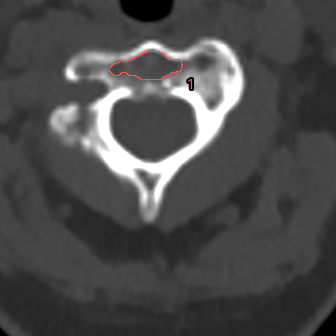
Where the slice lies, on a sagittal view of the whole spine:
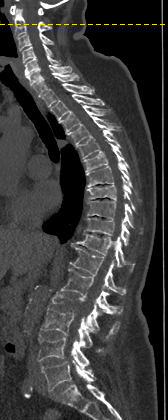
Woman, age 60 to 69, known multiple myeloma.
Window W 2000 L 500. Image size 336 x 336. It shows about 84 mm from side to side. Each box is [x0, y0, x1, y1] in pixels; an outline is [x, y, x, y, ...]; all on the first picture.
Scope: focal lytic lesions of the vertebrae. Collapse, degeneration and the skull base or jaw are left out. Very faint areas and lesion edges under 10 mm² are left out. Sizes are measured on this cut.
Top picture: transverse CT image centered on the spine, monoenergetic 40 keV image; low-dose, no contrast.
Level: C2.
C2 lies at [51, 38, 242, 220].
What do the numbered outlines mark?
1. Lytic lesion, 18 x 7 mm, outline [147, 52, 158, 52, 168, 60, 180, 61, 180, 69, 160, 78, 141, 78, 126, 71, 114, 74, 110, 70, 114, 64, 127, 62].